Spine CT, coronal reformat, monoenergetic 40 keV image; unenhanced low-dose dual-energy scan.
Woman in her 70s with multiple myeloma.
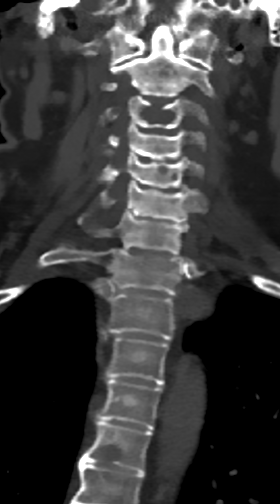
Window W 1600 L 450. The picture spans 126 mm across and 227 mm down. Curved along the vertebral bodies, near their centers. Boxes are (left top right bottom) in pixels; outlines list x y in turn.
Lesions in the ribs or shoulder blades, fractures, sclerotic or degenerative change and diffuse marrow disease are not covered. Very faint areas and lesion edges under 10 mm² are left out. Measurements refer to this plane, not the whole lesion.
The image shows C1 to T6.
Vertebrae:
C1: (80 26 241 69); C2: (103 24 213 96); C3: (101 96 206 127); C4: (109 125 205 158); C5: (101 155 203 187); C6: (98 178 208 221); C7: (78 211 187 254); T1: (112 251 181 293); T2: (109 295 174 339); T3: (107 338 168 383); T4: (96 380 160 428); T5: (80 422 151 470); T6: (71 463 143 503)
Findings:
[{"label": "focal lytic lesion", "size": "16 mm", "location": "(140 106 175 124)"},
{"label": "focal lytic lesion", "size": "5 mm", "location": "(159 165 167 174)"},
{"label": "focal lytic lesion", "size": "14 mm", "location": "(91 445 120 461)"}]